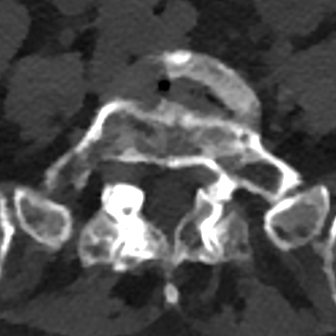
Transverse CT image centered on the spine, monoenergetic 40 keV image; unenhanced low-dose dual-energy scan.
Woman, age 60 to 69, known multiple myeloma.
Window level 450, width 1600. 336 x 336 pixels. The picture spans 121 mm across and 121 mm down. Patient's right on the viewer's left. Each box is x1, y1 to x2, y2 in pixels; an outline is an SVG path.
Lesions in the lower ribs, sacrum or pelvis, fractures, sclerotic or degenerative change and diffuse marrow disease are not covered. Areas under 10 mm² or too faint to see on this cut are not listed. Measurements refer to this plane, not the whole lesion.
Lumbar spine.
Spine lesions on this image:
Focal osteolytic lesion, 10 by 4 mm, at x1=130 y1=121 x2=155 y2=136. 7 by 4 mm focal osteolytic lesion, at x1=205 y1=129 x2=224 y2=139.
Total: two focal osteolytic lesions. Largest: 10 by 4 mm.